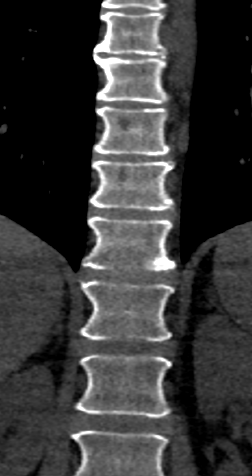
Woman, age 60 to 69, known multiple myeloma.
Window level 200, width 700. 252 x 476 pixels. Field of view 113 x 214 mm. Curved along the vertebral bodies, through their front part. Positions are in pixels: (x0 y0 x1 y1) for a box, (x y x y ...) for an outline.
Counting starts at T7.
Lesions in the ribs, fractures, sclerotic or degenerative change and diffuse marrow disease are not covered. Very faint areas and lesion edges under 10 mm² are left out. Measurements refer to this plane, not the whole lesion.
Coronal reconstruction of a spine CT, standard (polyenergetic) image; low-dose, no contrast.
The image shows T7 to L3.
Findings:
Lytic lesion, 6 by 5 mm, at (118 117 130 127).
Lytic lesion, 6 by 4 mm, at (118 169 126 181).